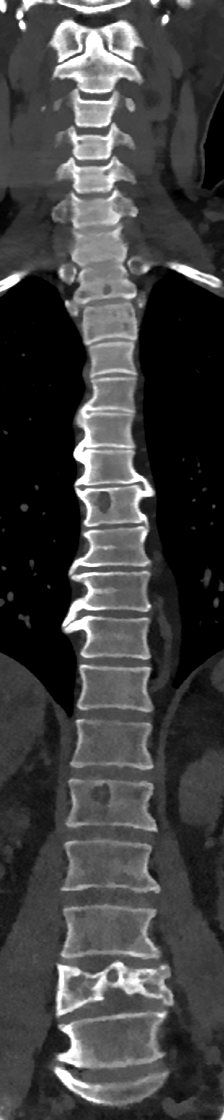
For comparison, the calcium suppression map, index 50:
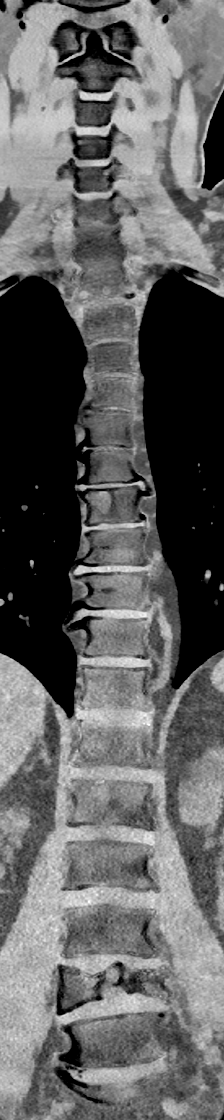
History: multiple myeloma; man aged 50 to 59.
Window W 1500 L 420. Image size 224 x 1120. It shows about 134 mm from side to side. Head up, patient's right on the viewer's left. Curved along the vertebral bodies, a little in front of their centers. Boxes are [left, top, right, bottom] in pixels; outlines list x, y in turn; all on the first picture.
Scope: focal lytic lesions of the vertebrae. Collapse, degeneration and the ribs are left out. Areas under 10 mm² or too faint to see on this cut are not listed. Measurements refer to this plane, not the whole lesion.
First image: coronal CT reformat of the spine, virtual monoenergetic reconstruction at 40 keV; low-dose technique without contrast.
Vertebrae in view: C1 to L5.
Lesions:
[{"label": "focal lytic lesion", "size": "6 x 5 mm", "location": "[103, 285, 111, 294]"},
{"label": "focal lytic lesion", "size": "13 x 10 mm", "location": "[95, 492, 111, 513]"},
{"label": "focal lytic lesion", "size": "13 x 11 mm", "location": "outline [105, 784, 108, 787, 110, 797, 108, 799, 108, 802, 105, 805, 102, 805, 90, 795, 90, 791, 95, 786, 102, 786]"},
{"label": "focal lytic lesion", "size": "16 x 12 mm", "location": "seen as 2 separate areas, of which the first was measured, [69, 976, 90, 995] and [108, 969, 116, 981]"}]